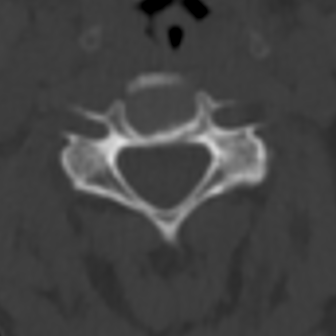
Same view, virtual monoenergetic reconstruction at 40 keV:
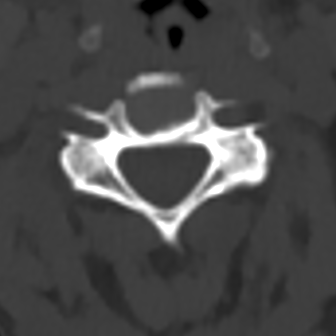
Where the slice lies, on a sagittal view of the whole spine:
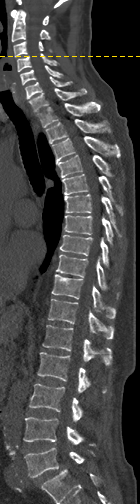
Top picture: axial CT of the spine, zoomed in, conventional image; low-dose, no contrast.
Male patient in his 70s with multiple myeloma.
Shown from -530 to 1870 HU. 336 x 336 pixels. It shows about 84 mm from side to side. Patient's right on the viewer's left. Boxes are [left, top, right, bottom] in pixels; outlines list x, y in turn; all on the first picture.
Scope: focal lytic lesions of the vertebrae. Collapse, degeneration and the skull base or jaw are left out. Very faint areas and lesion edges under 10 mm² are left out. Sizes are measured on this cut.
Level: C4.
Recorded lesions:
No focal lytic lesion is marked on this image.